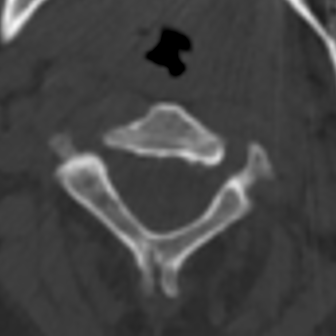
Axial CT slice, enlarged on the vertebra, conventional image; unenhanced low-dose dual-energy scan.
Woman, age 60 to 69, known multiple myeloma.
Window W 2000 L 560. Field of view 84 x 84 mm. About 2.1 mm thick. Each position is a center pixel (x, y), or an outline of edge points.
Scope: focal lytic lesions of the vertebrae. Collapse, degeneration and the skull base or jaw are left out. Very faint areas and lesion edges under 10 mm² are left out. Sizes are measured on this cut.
The slice passes through C2.
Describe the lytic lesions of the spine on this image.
No lytic lesion is recorded on this cut.